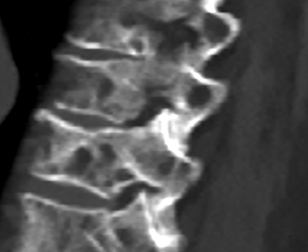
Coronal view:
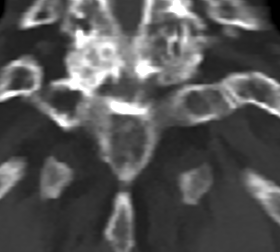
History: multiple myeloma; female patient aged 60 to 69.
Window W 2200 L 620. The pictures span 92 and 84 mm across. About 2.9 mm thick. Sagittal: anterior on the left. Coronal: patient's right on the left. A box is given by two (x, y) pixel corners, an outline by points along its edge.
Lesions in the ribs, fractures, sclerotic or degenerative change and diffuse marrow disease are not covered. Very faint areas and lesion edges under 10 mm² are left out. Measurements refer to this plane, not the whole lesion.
Sagittal and coronal CT close-ups of one vertebra, monoenergetic 40 keV image; low-dose, no contrast.
Region: thoracic spine.
The pictures are centered on T10. Neighbors in view: T9, T11 and T12.
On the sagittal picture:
- 5 x 4 mm osteolytic lesion, at (193, 87)-(206, 100).
- 9 x 7 mm osteolytic lesion, in 2 parts (size of the first), outline (78, 149) (89, 152) (90, 161) (86, 166) (86, 173) (92, 174) (91, 177) (86, 174) (73, 174) (67, 169) and (100, 145)-(115, 163).
- 6 x 4 mm osteolytic lesion, at (158, 157)-(174, 174).
- 9 x 6 mm osteolytic lesion, outline (65, 223) (69, 224) (66, 231) (69, 239) (59, 250) (51, 230) (60, 229).
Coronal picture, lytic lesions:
- 6 x 4 mm osteolytic lesion, at (57, 92)-(75, 105).
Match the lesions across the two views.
The lesion at (193, 87)-(206, 100) (sagittal) is the one at (57, 92)-(75, 105) (coronal): 4 mm front to back, 6 mm side to side, 4 mm tall.